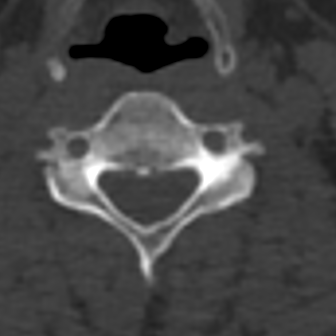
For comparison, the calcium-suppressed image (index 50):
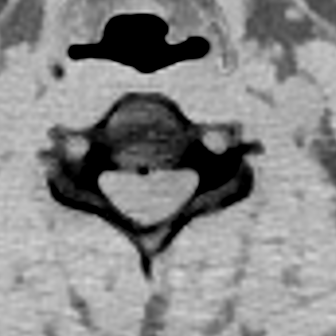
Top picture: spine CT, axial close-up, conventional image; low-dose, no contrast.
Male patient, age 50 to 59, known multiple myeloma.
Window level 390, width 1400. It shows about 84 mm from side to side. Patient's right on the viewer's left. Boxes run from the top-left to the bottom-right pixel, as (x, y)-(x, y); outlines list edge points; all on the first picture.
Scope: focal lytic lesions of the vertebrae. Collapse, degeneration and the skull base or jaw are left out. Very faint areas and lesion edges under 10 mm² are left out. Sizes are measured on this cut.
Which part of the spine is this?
Cervical spine.
The vertebra's cross-section is at (39, 92)-(261, 279).
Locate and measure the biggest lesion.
No lytic lesion is recorded on this cut.